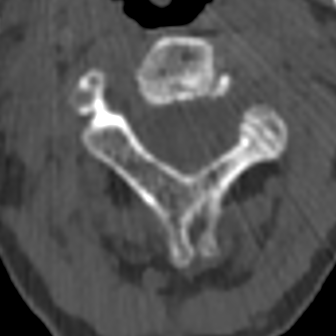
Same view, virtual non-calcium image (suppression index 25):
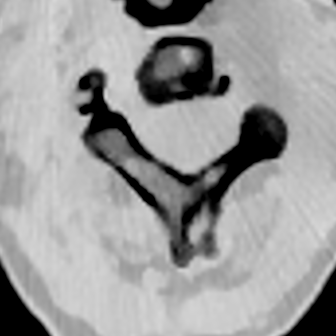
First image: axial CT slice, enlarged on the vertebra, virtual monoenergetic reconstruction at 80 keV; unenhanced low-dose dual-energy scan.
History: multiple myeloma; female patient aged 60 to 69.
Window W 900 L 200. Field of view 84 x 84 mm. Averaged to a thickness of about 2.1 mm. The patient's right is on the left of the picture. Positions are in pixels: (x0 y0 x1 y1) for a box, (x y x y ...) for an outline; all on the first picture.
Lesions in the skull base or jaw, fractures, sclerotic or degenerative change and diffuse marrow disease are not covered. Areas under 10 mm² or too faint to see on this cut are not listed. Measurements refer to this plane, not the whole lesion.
The slice cuts parts of C2 and C3.
The vertebra's cross-section is at (76 37 278 267).
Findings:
No lytic lesion was outlined on this cut.